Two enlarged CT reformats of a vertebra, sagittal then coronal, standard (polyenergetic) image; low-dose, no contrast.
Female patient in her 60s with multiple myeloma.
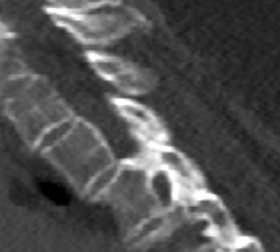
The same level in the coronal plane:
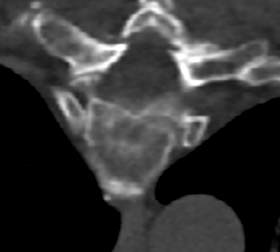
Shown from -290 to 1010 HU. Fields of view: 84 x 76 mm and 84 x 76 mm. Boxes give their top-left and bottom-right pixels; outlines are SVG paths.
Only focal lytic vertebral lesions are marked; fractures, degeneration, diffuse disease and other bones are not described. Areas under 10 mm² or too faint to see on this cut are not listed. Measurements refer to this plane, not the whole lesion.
The pictures show the cervical and thoracic spine.
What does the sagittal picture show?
- 13 x 5 mm lytic lesion, outline M56 148L71 151L74 161L87 165L90 171L86 175L87 178L77 179L76 174L70 173L54 153L53 150Z.
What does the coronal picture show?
23 x 13 mm lytic lesion, outline M160 134L167 135V140L159 147L160 159L134 181L118 177L105 169L98 154L92 150L103 145L115 160L131 164L150 153V146Z.
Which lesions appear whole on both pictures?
The lesion at x1=53 y1=148 x2=90 y2=179 (sagittal) is the one at x1=92 y1=134 x2=167 y2=181 (coronal).